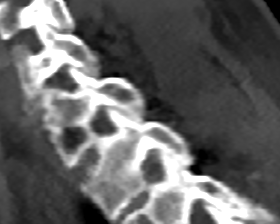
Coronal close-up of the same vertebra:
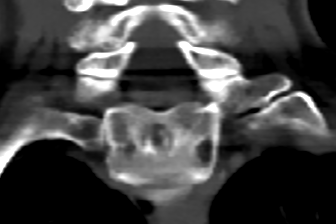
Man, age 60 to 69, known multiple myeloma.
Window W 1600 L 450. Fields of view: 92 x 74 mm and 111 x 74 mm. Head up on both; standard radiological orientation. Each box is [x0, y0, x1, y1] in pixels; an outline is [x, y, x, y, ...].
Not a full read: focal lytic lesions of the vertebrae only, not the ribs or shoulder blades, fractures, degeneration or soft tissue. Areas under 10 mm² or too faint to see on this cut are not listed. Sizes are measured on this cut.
Spine CT, one level in sagittal and coronal reformats, 40 keV virtual monoenergetic image; low-dose technique without contrast.
Cervical and thoracic spine.
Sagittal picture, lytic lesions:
8 mm focal osteolytic lesion, at [63, 127, 85, 150].
Partly shown focal osteolytic lesion, at [137, 215, 150, 223].
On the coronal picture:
- 7 mm focal osteolytic lesion, at [148, 124, 161, 143].
- 8 mm focal osteolytic lesion, at [198, 139, 212, 164].
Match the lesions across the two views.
The lesion at [63, 127, 85, 150] (sagittal) is the one at [198, 139, 212, 164] (coronal).